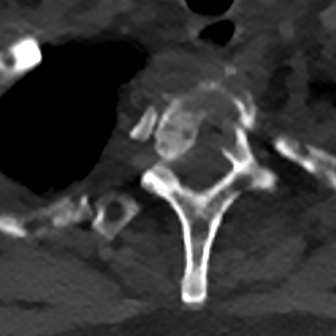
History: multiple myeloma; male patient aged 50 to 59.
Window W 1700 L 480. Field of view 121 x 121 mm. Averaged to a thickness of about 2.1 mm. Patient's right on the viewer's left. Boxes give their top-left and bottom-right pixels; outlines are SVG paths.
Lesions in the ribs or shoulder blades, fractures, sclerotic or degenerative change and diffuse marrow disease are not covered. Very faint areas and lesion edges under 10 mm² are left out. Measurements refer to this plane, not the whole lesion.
Spine CT, axial close-up, 40 keV virtual monoenergetic image; low-dose technique without contrast.
Thoracic spine.
Levels in the slice: T1, T2 and T3.
Recorded lesions:
- 43 x 22 mm focal osteolytic lesion, in 3 parts (size of the first), outline M172 50L241 59L246 99L229 92L221 79H204L188 92L163 93L162 99L167 105L160 114L150 103L145 108H136L130 101L133 81Z, outline M207 91H218L234 104L238 111L237 122H232L229 117H223L221 122L223 128L229 129L235 135L236 152L224 146L217 152L212 149H199L195 144L198 127L209 113L205 109L194 111L185 108V102L193 101Z and outline M118 107L126 115L137 119L131 130H120L117 124Z.
- 6 x 4 mm focal osteolytic lesion, at x1=233 y1=178 x2=248 y2=190.